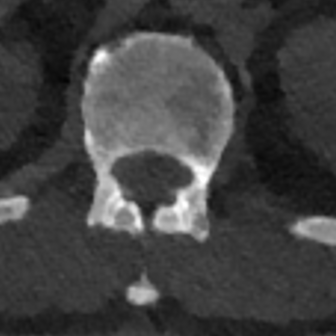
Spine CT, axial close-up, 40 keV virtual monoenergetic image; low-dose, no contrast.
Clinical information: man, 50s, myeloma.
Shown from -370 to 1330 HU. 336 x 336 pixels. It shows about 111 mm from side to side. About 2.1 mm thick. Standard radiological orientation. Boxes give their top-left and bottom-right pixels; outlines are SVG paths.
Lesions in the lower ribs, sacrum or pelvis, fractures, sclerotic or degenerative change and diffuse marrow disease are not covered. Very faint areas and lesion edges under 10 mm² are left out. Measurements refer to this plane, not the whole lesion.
The slice lies in the thoracic and lumbar spine.
The slice cuts parts of T12 and L1.
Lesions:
No lytic lesion is recorded on this cut.